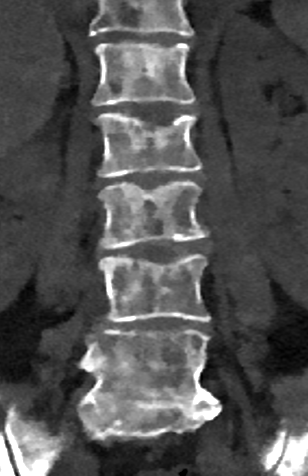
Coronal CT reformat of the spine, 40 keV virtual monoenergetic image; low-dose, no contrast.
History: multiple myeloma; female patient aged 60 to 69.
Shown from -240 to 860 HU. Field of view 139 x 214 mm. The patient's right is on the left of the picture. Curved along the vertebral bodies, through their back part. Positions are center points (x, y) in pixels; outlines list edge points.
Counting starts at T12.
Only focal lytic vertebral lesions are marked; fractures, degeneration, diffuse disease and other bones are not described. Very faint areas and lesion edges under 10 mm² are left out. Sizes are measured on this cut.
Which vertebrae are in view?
Levels shown: T12 to L5.
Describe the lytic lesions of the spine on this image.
- Focal osteolytic lesion, 7 x 5 mm, at center (103, 20).
- Focal osteolytic lesion, 12 x 10 mm, at center (129, 14).
- Focal osteolytic lesion, 7 x 5 mm, at center (115, 87).
- Focal osteolytic lesion, 17 x 8 mm, seen as 3 separate areas, of which the first was measured, center (181, 208), outline (146, 201) (151, 201) (156, 206) (151, 217) (155, 220) (162, 221) (162, 233) (160, 234) (150, 233) (152, 222) (148, 220) (148, 212) (144, 207) (144, 202) and center (115, 223).
- Focal osteolytic lesion, 12 x 6 mm, at center (118, 279).
- Focal osteolytic lesion, 17 x 6 mm, at center (149, 292).
- Focal osteolytic lesion, 17 x 9 mm, outline (183, 270) (190, 274) (193, 289) (195, 291) (194, 293) (181, 285) (167, 286) (161, 284) (161, 275) (166, 276) (169, 280) (176, 280) (182, 277) (181, 271).
- Focal osteolytic lesion, 10 x 6 mm, at center (171, 355).